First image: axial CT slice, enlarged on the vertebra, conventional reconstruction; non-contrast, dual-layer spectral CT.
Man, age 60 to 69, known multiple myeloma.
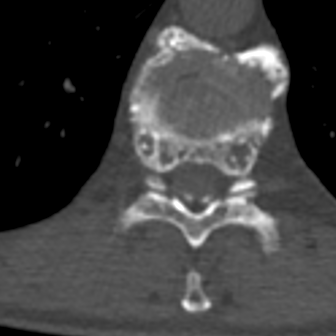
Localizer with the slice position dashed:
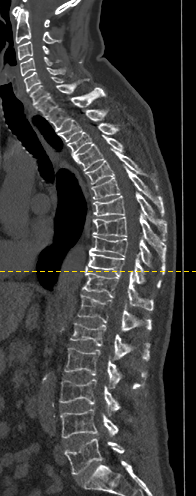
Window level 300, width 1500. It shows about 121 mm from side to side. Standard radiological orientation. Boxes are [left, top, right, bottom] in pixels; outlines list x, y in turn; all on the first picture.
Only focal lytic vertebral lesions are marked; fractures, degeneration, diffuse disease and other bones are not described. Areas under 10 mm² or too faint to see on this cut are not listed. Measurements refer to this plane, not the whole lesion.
The slice cuts parts of T9, T10 and T11.
Lesions:
[{"label": "focal osteolytic lesion", "size": "9 x 6 mm", "location": "in 2 parts (size of the first), [230, 143, 248, 165] and [143, 135, 150, 151]"}]